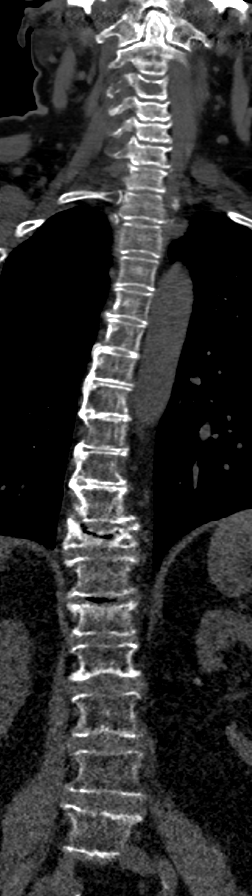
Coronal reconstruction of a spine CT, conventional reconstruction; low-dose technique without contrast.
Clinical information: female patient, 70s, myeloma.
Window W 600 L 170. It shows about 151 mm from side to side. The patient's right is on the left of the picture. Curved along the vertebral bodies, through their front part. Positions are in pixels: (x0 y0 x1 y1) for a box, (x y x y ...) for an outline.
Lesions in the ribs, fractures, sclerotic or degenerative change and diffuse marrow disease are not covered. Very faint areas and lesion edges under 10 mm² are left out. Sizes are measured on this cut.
The image shows C1 to L5.
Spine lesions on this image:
Osteolytic lesion, 6 x 3 mm, seen as 2 separate areas, of which the first was measured, (142 56 151 60) and (155 56 161 61). 15 x 8 mm osteolytic lesion, at (138 81 162 94). 6 x 3 mm osteolytic lesion, at (148 155 157 160). 5 x 3 mm osteolytic lesion, at (138 305 145 310). Osteolytic lesion, 14 x 9 mm, at (107 326 127 345). 14 x 11 mm osteolytic lesion, at (88 388 108 411). 21 x 13 mm osteolytic lesion, outline (95 421 120 425 120 427 116 427 113 431 114 438 118 440 119 446 107 444 110 438 110 429 107 428 106 430 98 431 96 428). 11 x 7 mm osteolytic lesion, at (107 620 124 631). 10 x 5 mm osteolytic lesion, at (123 783 137 791).
In all, nine osteolytic lesions on this image. Largest: 21 x 13 mm.